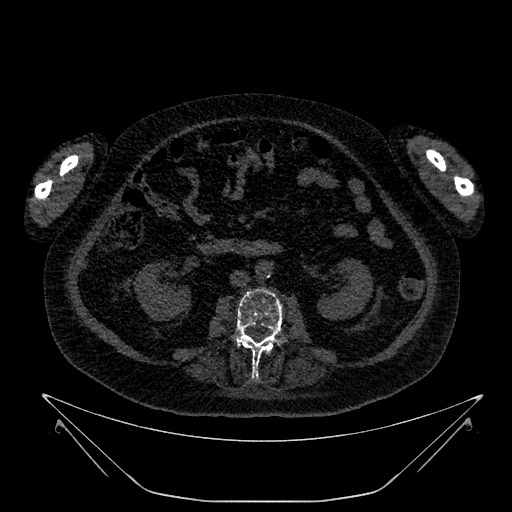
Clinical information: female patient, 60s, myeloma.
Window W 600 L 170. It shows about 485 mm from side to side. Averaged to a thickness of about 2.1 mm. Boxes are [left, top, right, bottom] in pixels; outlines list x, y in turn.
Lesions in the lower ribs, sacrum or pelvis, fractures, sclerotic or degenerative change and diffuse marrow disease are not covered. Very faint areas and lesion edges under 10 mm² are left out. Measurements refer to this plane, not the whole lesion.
CT, axial slice, full field of view, standard (polyenergetic) image; unenhanced low-dose dual-energy scan.
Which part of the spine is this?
Lumbar spine.
The slice passes through L3.
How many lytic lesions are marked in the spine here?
Two focal lytic lesions.
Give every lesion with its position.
Focal lytic lesion, 27 x 14 mm, at [251, 293, 275, 312].
Focal lytic lesion, 15 x 8 mm, at [256, 316, 270, 324].